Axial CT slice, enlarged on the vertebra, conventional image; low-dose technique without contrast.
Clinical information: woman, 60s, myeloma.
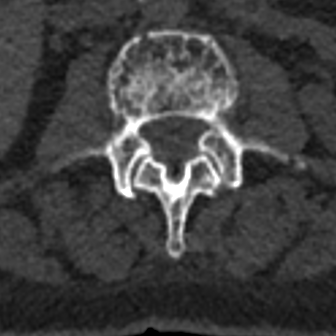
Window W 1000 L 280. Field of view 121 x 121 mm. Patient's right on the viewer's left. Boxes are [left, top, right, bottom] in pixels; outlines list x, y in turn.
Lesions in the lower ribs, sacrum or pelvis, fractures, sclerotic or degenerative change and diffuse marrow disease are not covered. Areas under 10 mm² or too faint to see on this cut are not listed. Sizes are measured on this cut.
Region: lumbar spine.
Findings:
11 x 8 mm focal osteolytic lesion, in 7 parts (size of the first), outline [144, 39, 159, 43, 165, 49, 162, 57, 155, 57, 150, 50, 146, 50, 137, 60, 139, 47], [185, 40, 203, 58], [204, 52, 216, 69], [120, 65, 130, 83], [175, 59, 187, 69], [215, 66, 225, 77] and [172, 38, 182, 50].
In all, one focal osteolytic lesion on this image.